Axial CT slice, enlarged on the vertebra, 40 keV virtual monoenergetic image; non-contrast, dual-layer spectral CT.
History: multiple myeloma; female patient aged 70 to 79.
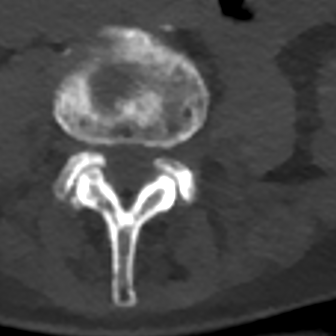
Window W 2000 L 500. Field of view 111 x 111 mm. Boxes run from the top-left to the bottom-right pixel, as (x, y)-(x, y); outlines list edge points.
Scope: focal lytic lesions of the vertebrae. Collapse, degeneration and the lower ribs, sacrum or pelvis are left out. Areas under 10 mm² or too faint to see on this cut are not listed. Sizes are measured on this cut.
Region: lumbar spine.
Levels in the slice: L3 and L4.
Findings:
6 by 4 mm lytic lesion, at (112, 126)-(131, 137).